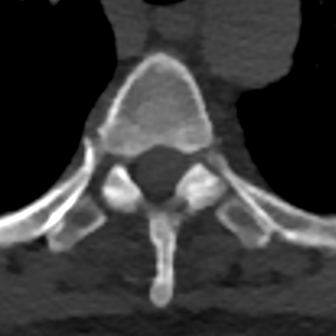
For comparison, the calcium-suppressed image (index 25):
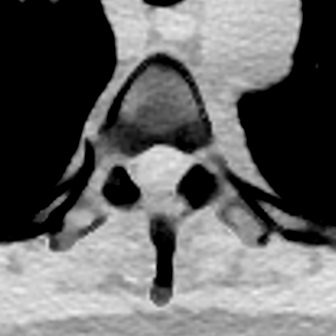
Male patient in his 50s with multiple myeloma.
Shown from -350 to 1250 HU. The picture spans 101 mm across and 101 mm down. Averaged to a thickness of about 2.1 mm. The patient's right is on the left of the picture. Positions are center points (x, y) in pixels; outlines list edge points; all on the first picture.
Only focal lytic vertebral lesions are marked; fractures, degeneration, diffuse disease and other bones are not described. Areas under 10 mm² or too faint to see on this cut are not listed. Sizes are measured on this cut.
Top picture: axial CT of the spine, zoomed in, 40 keV virtual monoenergetic image; low-dose technique without contrast.
The slice lies in the thoracic spine.
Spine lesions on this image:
No focal lytic lesion is marked on this image.